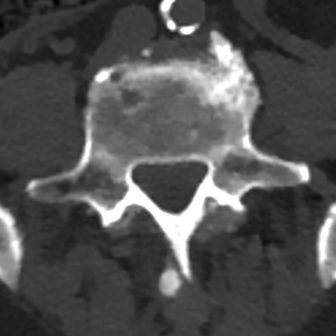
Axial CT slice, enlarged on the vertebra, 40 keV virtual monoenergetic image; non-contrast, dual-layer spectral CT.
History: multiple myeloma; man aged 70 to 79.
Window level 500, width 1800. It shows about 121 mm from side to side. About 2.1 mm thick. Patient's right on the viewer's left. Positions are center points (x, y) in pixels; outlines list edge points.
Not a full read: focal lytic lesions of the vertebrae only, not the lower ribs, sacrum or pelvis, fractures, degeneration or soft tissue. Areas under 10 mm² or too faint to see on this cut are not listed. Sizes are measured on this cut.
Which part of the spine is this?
Region: lumbar spine.
Levels in the slice: L4 and L5.
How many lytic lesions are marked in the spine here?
One focal osteolytic lesion.
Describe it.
Focal osteolytic lesion, 0.8 x 0.6 cm, at center (131, 96).